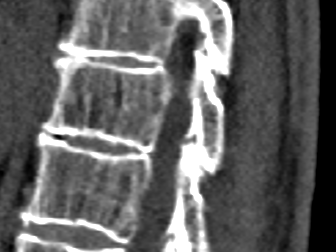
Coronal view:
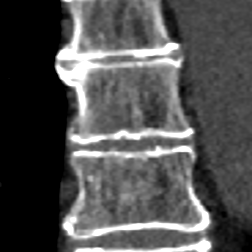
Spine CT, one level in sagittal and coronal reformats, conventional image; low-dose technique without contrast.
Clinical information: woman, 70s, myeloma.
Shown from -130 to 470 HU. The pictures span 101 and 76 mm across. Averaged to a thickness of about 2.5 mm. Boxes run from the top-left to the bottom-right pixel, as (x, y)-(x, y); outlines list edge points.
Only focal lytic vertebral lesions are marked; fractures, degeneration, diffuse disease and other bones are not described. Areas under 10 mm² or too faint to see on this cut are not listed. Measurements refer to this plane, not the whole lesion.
Thoracic spine.
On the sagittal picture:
Focal osteolytic lesion, 1.1 x 0.6 cm, in 2 parts (size of the first), (64, 92)-(85, 125) and (89, 95)-(102, 127); about 20 HU inside. Focal osteolytic lesion, 0.6 x 0.2 cm, at (113, 86)-(121, 105). 0.5 x 0.3 cm focal osteolytic lesion, at (119, 173)-(129, 189).
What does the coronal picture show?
Focal osteolytic lesion, 1.5 x 1.0 cm, at (112, 2)-(150, 45); about 30 HU inside. Focal osteolytic lesion, 1.1 x 0.7 cm, at (142, 94)-(166, 127); about 10 HU inside. Focal osteolytic lesion, 0.7 x 0.4 cm, at (156, 168)-(169, 190).